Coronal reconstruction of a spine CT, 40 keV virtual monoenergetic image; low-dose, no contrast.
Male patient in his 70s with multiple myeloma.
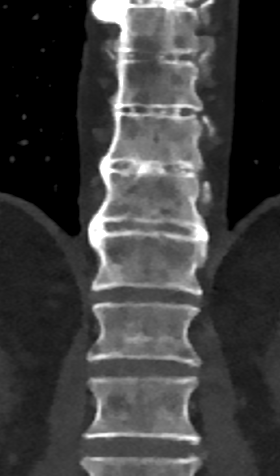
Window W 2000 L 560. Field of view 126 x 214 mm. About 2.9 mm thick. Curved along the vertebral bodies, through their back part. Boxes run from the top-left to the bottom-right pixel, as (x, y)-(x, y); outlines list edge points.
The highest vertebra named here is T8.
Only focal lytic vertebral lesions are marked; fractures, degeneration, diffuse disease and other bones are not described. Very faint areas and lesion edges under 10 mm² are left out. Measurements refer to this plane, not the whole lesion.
Vertebrae in view: T8 to L3.
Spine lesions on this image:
| Finding | Size | Location |
|---|---|---|
| focal lytic lesion | 10 x 6 mm | (136, 37)-(155, 51) |
| focal lytic lesion | 6 x 5 mm | (175, 36)-(185, 47) |
| focal lytic lesion | 20 x 14 mm | seen as 2 separate areas, of which the first was measured, outline (147, 60) (154, 60) (161, 70) (158, 74) (153, 73) (145, 77) (146, 79) (152, 80) (150, 82) (147, 81) (143, 86) (148, 92) (148, 98) (146, 103) (142, 103) (134, 100) (134, 97) (141, 93) (142, 89) (129, 82) (127, 73) (132, 65) and (173, 75)-(180, 83) |
| focal lytic lesion | 13 x 8 mm | (108, 238)-(134, 262) |